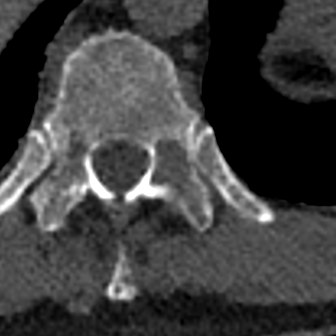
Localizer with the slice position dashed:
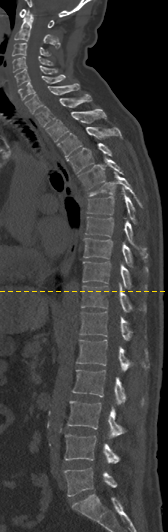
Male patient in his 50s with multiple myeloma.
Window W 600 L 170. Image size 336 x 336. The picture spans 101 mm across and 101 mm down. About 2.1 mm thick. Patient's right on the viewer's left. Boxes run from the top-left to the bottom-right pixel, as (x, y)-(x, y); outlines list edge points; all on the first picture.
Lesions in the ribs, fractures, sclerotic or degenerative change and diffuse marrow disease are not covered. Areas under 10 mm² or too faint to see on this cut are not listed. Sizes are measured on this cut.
First image: axial CT slice, enlarged on the vertebra, 80 keV virtual monoenergetic image; unenhanced low-dose dual-energy scan.
Levels in the slice: T10 and T11.
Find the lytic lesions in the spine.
[{"label": "lytic lesion", "size": "9 mm", "location": "(68, 131)-(87, 160)"},
{"label": "lytic lesion", "size": "6 mm", "location": "seen as 2 separate areas, of which the first was measured, (125, 47)-(140, 67) and (93, 42)-(105, 60)"},
{"label": "lytic lesion", "size": "17 mm", "location": "(151, 140)-(189, 191)"}]